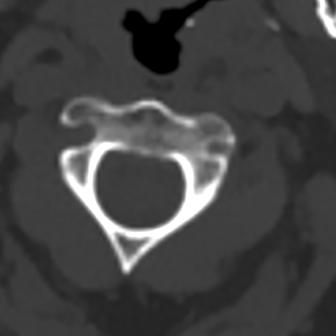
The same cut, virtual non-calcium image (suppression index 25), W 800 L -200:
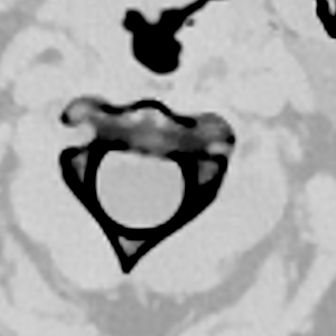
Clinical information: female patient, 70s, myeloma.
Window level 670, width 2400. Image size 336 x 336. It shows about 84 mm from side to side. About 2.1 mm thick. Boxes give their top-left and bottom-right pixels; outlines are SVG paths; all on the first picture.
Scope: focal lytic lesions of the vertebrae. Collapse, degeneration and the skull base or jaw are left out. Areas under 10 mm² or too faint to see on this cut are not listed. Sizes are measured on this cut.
Top picture: spine CT, axial close-up, monoenergetic 40 keV image; low-dose technique without contrast.
The slice passes through C2.
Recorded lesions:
- Lytic lesion, 0.7 x 0.4 cm, seen as 2 separate areas, of which the first was measured, x1=119 y1=109 x2=144 y2=126 and x1=149 y1=109 x2=166 y2=125.